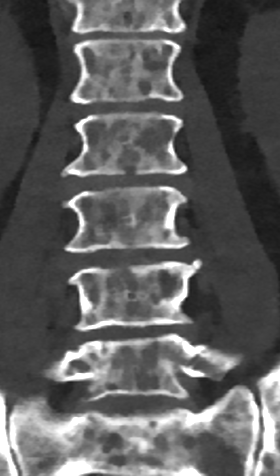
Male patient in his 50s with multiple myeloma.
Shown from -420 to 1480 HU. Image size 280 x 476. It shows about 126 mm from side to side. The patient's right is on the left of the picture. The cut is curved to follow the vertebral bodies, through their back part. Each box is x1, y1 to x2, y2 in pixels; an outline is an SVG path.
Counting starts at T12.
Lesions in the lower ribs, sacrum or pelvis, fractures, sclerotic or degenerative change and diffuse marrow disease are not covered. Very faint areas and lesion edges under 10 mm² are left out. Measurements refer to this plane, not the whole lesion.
Coronal CT reformat of the spine, monoenergetic 40 keV image; non-contrast, dual-layer spectral CT.
Levels shown: T12 to L5.
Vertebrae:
T12: x1=71 y1=0 x2=184 y2=32
L1: x1=71 y1=40 x2=182 y2=101
L2: x1=63 y1=114 x2=186 y2=174
L3: x1=65 y1=187 x2=188 y2=252
L4: x1=69 y1=260 x2=201 y2=331
L5: x1=50 y1=335 x2=235 y2=399
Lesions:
[{"label": "focal osteolytic lesion", "size": "0.6 x 0.3 cm", "location": "x1=124 y1=12 x2=131 y2=22"},
{"label": "focal osteolytic lesion", "size": "1.2 x 0.5 cm", "location": "x1=84 y1=49 x2=96 y2=73"},
{"label": "focal osteolytic lesion", "size": "0.7 x 0.5 cm", "location": "x1=139 y1=81 x2=150 y2=94"},
{"label": "focal osteolytic lesion", "size": "1.5 x 1.1 cm", "location": "x1=143 y1=45 x2=171 y2=70"},
{"label": "focal osteolytic lesion", "size": "2.0 x 1.6 cm", "location": "in 2 parts (size of the first), x1=134 y1=120 x2=171 y2=163 and outline M90 122H98L104 125L98 147L102 148L105 146L104 149L109 155L104 160L99 151H94L91 157V159L95 161L93 168L86 169L84 166V156L90 153L86 128Z"},
{"label": "focal osteolytic lesion", "size": "1.4 x 0.9 cm", "location": "in 2 parts (size of the first), x1=118 y1=145 x2=138 y2=173 and x1=113 y1=120 x2=125 y2=131"},
{"label": "focal osteolytic lesion", "size": "1.6 x 1.2 cm", "location": "in 3 parts (size of the first), x1=99 y1=204 x2=129 y2=230, x1=139 y1=204 x2=163 y2=223 and x1=84 y1=229 x2=95 y2=242"},
{"label": "focal osteolytic lesion", "size": "1.5 x 1.2 cm", "location": "in 4 parts (size of the first), x1=107 y1=269 x2=138 y2=297, outline M160 271H167L169 275L175 276L176 287L169 296H164L159 300L149 299L152 294L156 297L162 295V290L158 284V274Z, x1=124 y1=300 x2=151 y2=317 and x1=82 y1=274 x2=97 y2=301"},
{"label": "focal osteolytic lesion", "size": "0.9 x 0.4 cm", "location": "x1=71 y1=360 x2=89 y2=371"},
{"label": "focal osteolytic lesion", "size": "4.6 x 2.1 cm", "location": "in 2 parts (size of the first), outline M153 342L159 345L157 348L159 351L166 345L185 359L196 358L213 367L194 368L190 364L177 363L168 358L169 353L159 351L153 368L159 381L157 388L141 389L135 381L120 384L124 379L122 375L126 373L124 370L128 367L111 364L114 360L123 359L120 353L124 347L131 348L139 357L145 347Z and x1=106 y1=383 x2=116 y2=388"}]